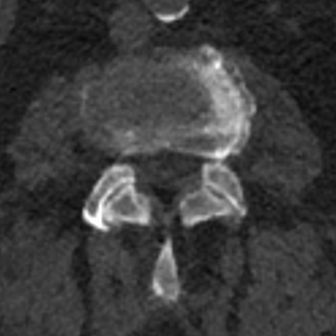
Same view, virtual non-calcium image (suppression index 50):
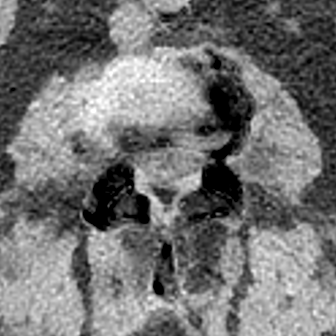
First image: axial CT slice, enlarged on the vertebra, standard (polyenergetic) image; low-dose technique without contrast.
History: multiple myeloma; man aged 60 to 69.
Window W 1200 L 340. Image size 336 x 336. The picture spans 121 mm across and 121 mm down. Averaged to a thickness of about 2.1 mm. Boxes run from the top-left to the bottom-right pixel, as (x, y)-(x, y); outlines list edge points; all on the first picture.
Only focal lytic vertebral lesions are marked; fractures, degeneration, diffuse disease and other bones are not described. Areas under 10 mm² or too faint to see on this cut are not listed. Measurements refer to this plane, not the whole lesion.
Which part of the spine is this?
Region: lumbar spine.
Levels in the slice: L3 and L4.
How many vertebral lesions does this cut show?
No lytic lesion is recorded on this cut.